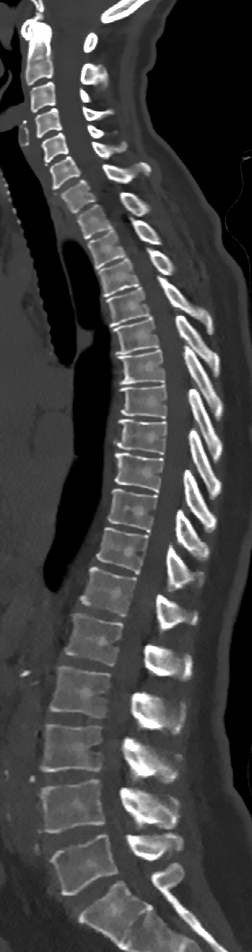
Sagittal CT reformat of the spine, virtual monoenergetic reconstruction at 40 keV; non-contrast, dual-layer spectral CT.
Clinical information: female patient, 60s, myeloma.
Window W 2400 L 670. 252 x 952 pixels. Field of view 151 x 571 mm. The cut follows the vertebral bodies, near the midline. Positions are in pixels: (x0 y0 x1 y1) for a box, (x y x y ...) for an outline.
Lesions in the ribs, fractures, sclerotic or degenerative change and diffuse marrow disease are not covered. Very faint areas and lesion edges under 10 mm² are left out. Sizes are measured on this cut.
The image shows C1 to L5.
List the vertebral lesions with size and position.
No lytic lesion is recorded on this cut.